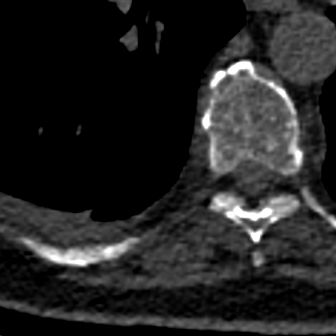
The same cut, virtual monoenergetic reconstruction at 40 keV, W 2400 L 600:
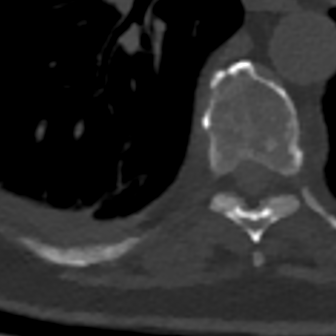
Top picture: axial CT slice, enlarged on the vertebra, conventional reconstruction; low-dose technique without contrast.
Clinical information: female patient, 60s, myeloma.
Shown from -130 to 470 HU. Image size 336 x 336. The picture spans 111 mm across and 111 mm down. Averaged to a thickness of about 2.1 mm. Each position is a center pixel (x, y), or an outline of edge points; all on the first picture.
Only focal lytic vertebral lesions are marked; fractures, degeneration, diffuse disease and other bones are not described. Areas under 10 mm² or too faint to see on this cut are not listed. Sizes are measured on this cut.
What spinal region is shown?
The slice lies in the thoracic spine.
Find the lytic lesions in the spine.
No lytic lesion was outlined on this cut.